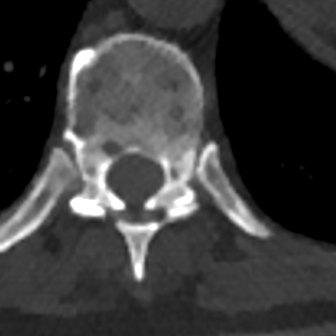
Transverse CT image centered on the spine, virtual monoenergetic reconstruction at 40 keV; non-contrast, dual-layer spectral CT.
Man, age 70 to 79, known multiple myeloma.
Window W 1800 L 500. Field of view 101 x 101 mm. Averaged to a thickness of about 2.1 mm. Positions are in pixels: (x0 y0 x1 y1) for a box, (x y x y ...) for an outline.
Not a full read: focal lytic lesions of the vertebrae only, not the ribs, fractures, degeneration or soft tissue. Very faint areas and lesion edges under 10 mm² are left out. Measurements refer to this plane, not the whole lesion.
The slice lies in the thoracic spine.
Levels in the slice: T9 and T10.
Vertebra: (63 34 205 209).
Recorded lesions:
[{"label": "focal osteolytic lesion", "size": "0.6 x 0.4 cm", "location": "(102 139 121 153)"}]